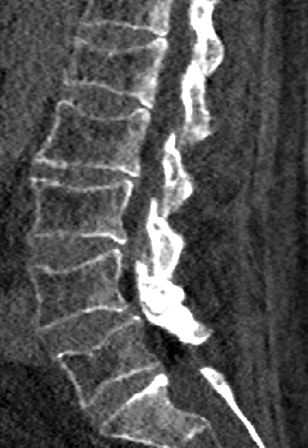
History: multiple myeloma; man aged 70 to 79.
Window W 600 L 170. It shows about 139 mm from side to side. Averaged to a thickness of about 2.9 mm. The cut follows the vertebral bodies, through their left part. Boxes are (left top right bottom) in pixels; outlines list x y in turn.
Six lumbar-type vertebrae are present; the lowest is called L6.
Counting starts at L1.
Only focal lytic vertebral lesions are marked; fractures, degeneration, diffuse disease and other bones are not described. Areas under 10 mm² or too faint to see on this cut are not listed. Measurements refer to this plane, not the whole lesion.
Sagittal CT reformat of the spine, conventional reconstruction; low-dose, no contrast.
Vertebrae in view: L1 to L6.
Lesions:
| Label | Size on this cut | Position |
|---|---|---|
| lytic lesion | 6 x 4 mm | (76 71 88 79) |
| lytic lesion | 4 x 4 mm | (124 54 132 62) |
| lytic lesion | 10 x 6 mm | (90 125 108 137) |
| lytic lesion | 22 x 13 mm | (42 188 79 225) |
| lytic lesion | 8 x 5 mm | (37 274 52 288) |
| lytic lesion | 10 x 5 mm | (66 273 78 293) |
| lytic lesion | 18 x 10 mm | outline (75 356 82 356 87 361 90 378 102 380 94 389 82 390 77 380 77 374 70 367 70 359) |